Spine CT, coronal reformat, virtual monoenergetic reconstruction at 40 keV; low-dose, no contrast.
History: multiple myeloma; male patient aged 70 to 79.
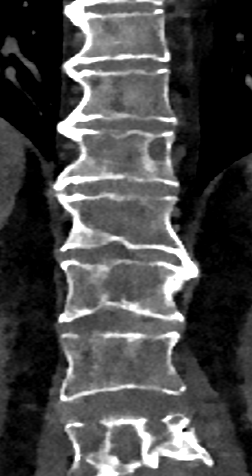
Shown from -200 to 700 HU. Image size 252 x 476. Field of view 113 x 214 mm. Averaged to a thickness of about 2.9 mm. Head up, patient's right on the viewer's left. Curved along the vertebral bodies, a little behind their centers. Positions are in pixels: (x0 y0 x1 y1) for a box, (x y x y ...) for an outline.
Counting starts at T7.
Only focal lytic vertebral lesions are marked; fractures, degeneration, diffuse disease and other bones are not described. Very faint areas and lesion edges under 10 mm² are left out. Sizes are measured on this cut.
Levels shown: T7 to L2.
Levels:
T7: (69 0 163 11); T8: (67 10 168 64); T9: (60 70 176 126); T10: (56 126 176 187); T11: (58 195 192 265); T12: (58 260 196 320); L1: (60 332 185 400); L2: (65 413 211 475)
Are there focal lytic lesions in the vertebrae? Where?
Focal osteolytic lesion, 8 x 4 mm, at (104 19 117 32).
Focal osteolytic lesion, 13 x 7 mm, at (147 31 163 56).
Focal osteolytic lesion, 6 x 4 mm, at (90 78 100 88).
Focal osteolytic lesion, 9 x 6 mm, at (110 91 124 111).
Focal osteolytic lesion, 11 x 8 mm, at (148 138 166 159).
Focal osteolytic lesion, 15 x 10 mm, at (106 277 135 299).
Focal osteolytic lesion, 7 x 4 mm, at (82 351 95 364).
Focal osteolytic lesion, 16 x 13 mm, seen as 2 separate areas, of which the first was measured, (75 423 106 452) and (80 459 96 475).
Focal osteolytic lesion, 18 x 14 mm, seen as 2 separate areas, of which the first was measured, (110 425 140 463) and (147 419 170 448).
Focal osteolytic lesion, 5 x 3 mm, at (171 416 180 423).